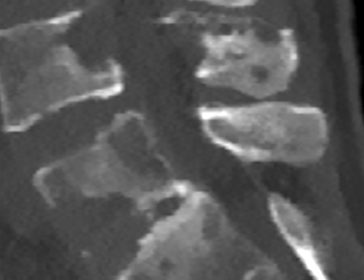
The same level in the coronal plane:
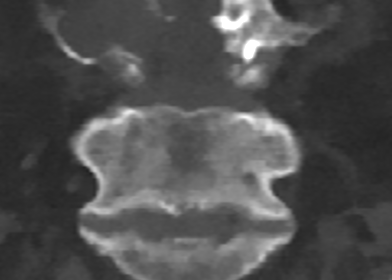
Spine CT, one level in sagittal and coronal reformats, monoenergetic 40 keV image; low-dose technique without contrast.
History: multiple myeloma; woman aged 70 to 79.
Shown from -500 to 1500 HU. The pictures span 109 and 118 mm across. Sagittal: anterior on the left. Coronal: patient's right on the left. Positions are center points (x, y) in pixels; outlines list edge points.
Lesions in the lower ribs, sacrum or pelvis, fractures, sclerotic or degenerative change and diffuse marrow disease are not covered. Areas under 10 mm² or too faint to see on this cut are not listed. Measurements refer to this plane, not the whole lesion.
Lumbar spine.
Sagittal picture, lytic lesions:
Focal lytic lesion, 1.7 x 1.2 cm, outline (82, 17) (90, 18) (92, 30) (107, 53) (107, 65) (104, 68) (87, 69) (79, 62) (73, 50) (65, 43) (55, 41) (59, 34) (64, 33). Focal lytic lesion, 2.3 x 1.0 cm, at center (94, 208). Focal lytic lesion, 2.0 x 1.0 cm, outline (128, 122) (135, 123) (146, 137) (146, 147) (162, 163) (165, 176) (160, 177) (152, 173) (138, 174) (127, 166) (111, 147) (108, 139) (111, 135) (120, 133).
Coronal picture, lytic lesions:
0.6 x 0.5 cm focal lytic lesion, at center (129, 162). Focal lytic lesion, 1.5 x 1.0 cm, at center (185, 148).
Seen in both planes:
The lesion at center (136, 149) (sagittal) is the one at center (185, 148) (coronal): 17 mm front to back, 11 mm side to side, 17 mm tall.